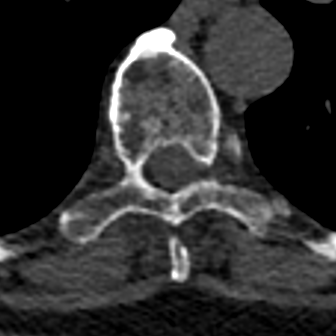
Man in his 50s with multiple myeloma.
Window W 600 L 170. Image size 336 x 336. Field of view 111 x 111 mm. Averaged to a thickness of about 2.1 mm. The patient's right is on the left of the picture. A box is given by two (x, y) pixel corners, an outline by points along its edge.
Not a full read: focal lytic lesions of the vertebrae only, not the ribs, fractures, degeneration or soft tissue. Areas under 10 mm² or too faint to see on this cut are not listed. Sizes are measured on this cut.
Axial CT slice, enlarged on the vertebra, conventional reconstruction; low-dose, no contrast.
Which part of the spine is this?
Region: thoracic spine.
The vertebra's cross-section is at (63, 31)-(272, 243).
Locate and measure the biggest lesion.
Osteolytic lesion, 18 x 12 mm, outline (132, 102) (139, 106) (142, 114) (150, 108) (155, 108) (159, 115) (149, 116) (139, 121) (144, 129) (144, 139) (138, 151) (129, 157) (130, 150) (122, 144) (122, 132) (125, 124) (130, 121) (131, 114) (128, 110) (123, 110) (122, 106); attenuation near 10 HU.
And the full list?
Osteolytic lesion, 16 x 9 mm, at (122, 58)-(171, 85); attenuation near -10 HU.
Osteolytic lesion, 18 x 12 mm, outline (132, 102) (139, 106) (142, 114) (150, 108) (155, 108) (159, 115) (149, 116) (139, 121) (144, 129) (144, 139) (138, 151) (129, 157) (130, 150) (122, 144) (122, 132) (125, 124) (130, 121) (131, 114) (128, 110) (123, 110) (122, 106); attenuation near 10 HU.